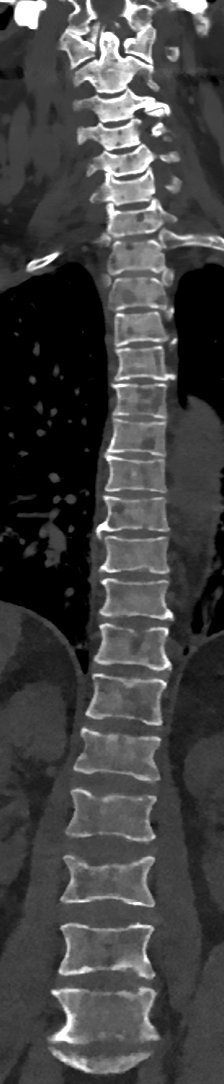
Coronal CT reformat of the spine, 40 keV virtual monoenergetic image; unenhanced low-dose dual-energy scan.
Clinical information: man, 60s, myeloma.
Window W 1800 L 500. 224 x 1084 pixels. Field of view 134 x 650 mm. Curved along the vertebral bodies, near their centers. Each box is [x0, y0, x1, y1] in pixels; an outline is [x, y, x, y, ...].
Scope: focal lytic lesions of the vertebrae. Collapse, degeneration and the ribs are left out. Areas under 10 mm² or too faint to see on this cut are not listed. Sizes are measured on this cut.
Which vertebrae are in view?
The image shows C1 to L5.
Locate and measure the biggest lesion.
20 x 9 mm focal osteolytic lesion, at [118, 928, 148, 943].
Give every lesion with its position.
6 x 5 mm focal osteolytic lesion, at [135, 213, 143, 221].
5 x 3 mm focal osteolytic lesion, at [111, 256, 115, 263].
6 x 4 mm focal osteolytic lesion, at [126, 242, 133, 249].
10 x 8 mm focal osteolytic lesion, at [122, 290, 135, 303].
8 x 5 mm focal osteolytic lesion, at [154, 295, 166, 303].
6 x 3 mm focal osteolytic lesion, at [128, 327, 133, 335].
12 x 3 mm focal osteolytic lesion, at [154, 351, 159, 370].
8 x 6 mm focal osteolytic lesion, at [136, 401, 148, 411].
16 x 6 mm focal osteolytic lesion, in 2 parts (size of the first), [150, 387, 162, 412] and [137, 388, 153, 397].
10 x 7 mm focal osteolytic lesion, at [141, 437, 154, 449].
10 x 5 mm focal osteolytic lesion, at [142, 473, 152, 487].
6 x 4 mm focal osteolytic lesion, at [109, 518, 115, 527].
8 x 6 mm focal osteolytic lesion, at [111, 502, 123, 513].
13 x 10 mm focal osteolytic lesion, at [110, 583, 129, 600].
15 x 7 mm focal osteolytic lesion, at [130, 634, 144, 654].
13 x 8 mm focal osteolytic lesion, in 2 parts (size of the first), [132, 705, 151, 721] and [129, 689, 139, 703].
4 x 3 mm focal osteolytic lesion, at [79, 894, 85, 898].
8 x 6 mm focal osteolytic lesion, at [85, 931, 97, 941].
9 x 6 mm focal osteolytic lesion, at [101, 956, 115, 965].
20 x 9 mm focal osteolytic lesion, at [118, 928, 148, 943].